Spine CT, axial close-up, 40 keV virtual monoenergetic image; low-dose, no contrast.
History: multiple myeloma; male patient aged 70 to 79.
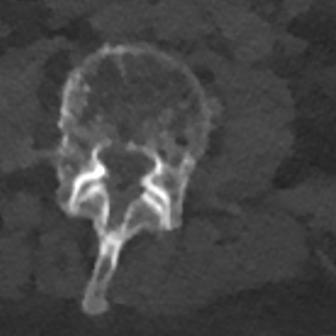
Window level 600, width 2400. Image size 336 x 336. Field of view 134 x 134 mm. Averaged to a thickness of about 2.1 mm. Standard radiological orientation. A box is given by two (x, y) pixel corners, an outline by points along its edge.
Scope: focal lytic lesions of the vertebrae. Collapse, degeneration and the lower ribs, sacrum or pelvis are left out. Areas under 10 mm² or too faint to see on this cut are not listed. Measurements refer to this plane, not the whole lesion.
Region: lumbar spine.
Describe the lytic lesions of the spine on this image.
29 mm focal lytic lesion, outline (105, 57) (111, 59) (120, 72) (123, 82) (114, 92) (113, 104) (107, 110) (99, 106) (93, 117) (86, 124) (81, 124) (80, 116) (87, 104) (87, 95) (92, 89) (85, 80) (85, 75) (95, 74) (97, 65). Focal lytic lesion, 18 mm, outline (193, 104) (198, 109) (198, 112) (194, 115) (190, 113) (184, 121) (185, 127) (182, 134) (186, 138) (186, 143) (183, 146) (176, 142) (175, 131) (170, 128) (170, 122) (180, 109) (185, 111).
Summary: two focal lytic lesions. Largest: 29 mm.